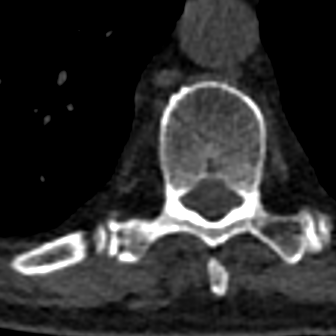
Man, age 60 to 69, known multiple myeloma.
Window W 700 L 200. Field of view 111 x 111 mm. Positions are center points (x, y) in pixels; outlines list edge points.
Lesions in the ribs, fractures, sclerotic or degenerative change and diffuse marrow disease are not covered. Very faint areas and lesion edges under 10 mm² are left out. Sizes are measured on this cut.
Axial CT of the spine, zoomed in, standard (polyenergetic) image; low-dose technique without contrast.
The slice lies in the thoracic spine.
The slice cuts parts of T9 and T10.
Recorded lesions:
Osteolytic lesion, 16 mm, outline (199, 88) (217, 88) (235, 97) (239, 102) (238, 109) (231, 113) (224, 113) (214, 108) (208, 113) (203, 111) (197, 113) (191, 102) (193, 94).
In all, one osteolytic lesion on this image.